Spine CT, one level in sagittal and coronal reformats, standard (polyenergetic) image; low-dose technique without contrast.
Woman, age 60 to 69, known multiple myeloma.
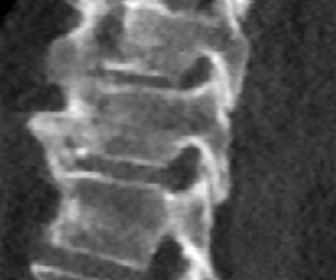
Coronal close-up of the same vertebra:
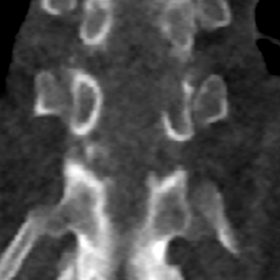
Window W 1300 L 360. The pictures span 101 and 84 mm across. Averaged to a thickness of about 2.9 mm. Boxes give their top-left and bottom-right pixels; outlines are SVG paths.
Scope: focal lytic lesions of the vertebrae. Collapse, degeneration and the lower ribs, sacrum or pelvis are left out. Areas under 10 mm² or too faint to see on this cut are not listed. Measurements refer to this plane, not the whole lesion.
Region: thoracic and lumbar spine.
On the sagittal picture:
Lytic lesion, 1.0 x 0.6 cm, at x1=96 y1=16 x2=117 y2=50. Lytic lesion, 1.5 x 0.8 cm, at x1=161 y1=105 x2=210 y2=131. Lytic lesion, 0.8 x 0.5 cm, at x1=115 y1=200 x2=137 y2=217.
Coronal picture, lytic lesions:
Lytic lesion, 0.8 x 0.4 cm, at x1=80 y1=93 x2=92 y2=118. Lytic lesion, 1.4 x 1.1 cm, outline M162 77L180 78L181 95L176 121L168 112V104H159L153 98L143 97L146 91L156 87L155 82Z.
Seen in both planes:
Sagittal x1=161 y1=105 x2=210 y2=131 matches coronal x1=80 y1=93 x2=92 y2=118; AP 15 mm, transverse 4 mm, craniocaudal 8 mm.